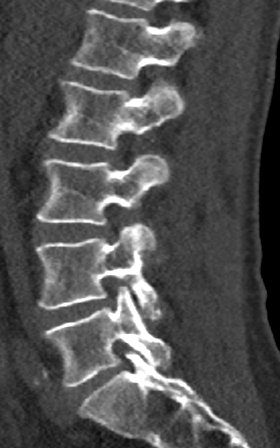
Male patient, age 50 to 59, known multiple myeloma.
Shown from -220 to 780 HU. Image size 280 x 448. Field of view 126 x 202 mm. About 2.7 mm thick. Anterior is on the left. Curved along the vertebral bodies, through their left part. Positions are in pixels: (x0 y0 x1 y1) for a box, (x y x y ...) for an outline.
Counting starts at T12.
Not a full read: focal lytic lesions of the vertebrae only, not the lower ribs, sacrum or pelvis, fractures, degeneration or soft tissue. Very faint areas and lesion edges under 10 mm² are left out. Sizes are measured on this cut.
Sagittal CT reformat of the spine, conventional image; non-contrast, dual-layer spectral CT.
Levels shown: T12 to L5.
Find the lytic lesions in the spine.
0.5 x 0.4 cm focal osteolytic lesion, at (117 33 125 42).
Summary: one focal osteolytic lesion.